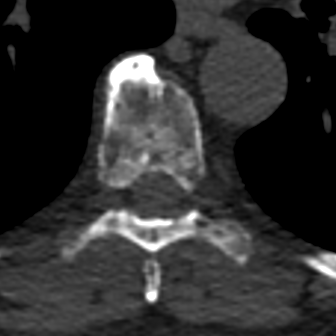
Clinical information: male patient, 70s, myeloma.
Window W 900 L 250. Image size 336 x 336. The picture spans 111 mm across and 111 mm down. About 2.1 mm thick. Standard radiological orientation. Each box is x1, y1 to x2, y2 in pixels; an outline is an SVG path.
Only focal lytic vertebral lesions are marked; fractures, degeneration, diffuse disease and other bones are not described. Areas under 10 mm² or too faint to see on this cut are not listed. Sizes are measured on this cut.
Transverse CT image centered on the spine, conventional image; low-dose technique without contrast.
The slice lies in the thoracic spine.
Levels in the slice: T6 and T7.
T7 lies at x1=63 y1=56 x2=251 y2=262.
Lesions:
Lytic lesion, 12 x 7 mm, at x1=104 y1=133 x2=127 y2=167.
Lytic lesion, 11 x 7 mm, at x1=128 y1=89 x2=150 y2=119.
Lytic lesion, 6 x 4 mm, at x1=181 y1=130 x2=192 y2=147.
Lytic lesion, 6 x 4 mm, at x1=184 y1=169 x2=198 y2=182.